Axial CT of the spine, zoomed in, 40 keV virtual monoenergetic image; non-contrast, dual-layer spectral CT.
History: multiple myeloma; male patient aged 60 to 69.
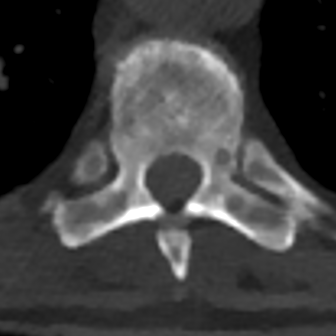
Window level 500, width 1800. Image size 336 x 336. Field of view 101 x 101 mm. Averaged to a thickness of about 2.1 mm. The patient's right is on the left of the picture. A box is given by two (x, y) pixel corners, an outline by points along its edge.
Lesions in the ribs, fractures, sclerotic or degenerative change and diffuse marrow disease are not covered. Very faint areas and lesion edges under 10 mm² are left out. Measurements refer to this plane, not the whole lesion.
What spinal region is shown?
Region: thoracic spine.
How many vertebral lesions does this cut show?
One focal osteolytic lesion.
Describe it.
Focal osteolytic lesion, 5 mm, at (214, 149)-(229, 164).